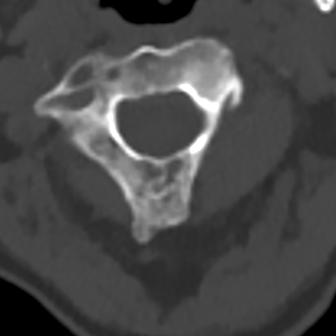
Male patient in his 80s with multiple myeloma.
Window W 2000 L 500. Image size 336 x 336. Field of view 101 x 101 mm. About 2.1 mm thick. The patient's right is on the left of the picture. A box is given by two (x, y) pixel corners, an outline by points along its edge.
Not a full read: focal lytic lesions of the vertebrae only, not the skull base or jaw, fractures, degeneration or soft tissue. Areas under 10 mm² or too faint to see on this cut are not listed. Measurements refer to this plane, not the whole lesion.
Axial CT slice, enlarged on the vertebra, virtual monoenergetic reconstruction at 40 keV; low-dose technique without contrast.
This is C2.
C2 lies at (34, 39)-(235, 240).
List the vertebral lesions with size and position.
Focal lytic lesion, 0.9 x 0.5 cm, outline (89, 62) (92, 64) (91, 77) (80, 84) (72, 84) (71, 75).
Summary: one focal lytic lesion.